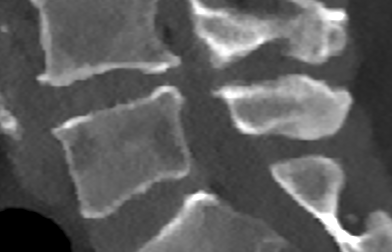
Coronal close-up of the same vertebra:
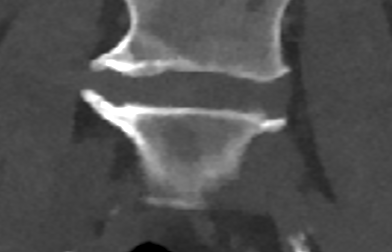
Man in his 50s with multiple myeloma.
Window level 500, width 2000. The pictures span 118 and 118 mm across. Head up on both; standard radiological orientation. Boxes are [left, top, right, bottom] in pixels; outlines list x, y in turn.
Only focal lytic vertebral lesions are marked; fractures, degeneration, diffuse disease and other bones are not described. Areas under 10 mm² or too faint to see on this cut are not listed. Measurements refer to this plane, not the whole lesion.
Sagittal and coronal CT close-ups of one vertebra, 40 keV virtual monoenergetic image; non-contrast, dual-layer spectral CT.
Lumbar spine.
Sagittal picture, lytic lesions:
Focal lytic lesion, 11 mm, at [72, 135, 94, 169].
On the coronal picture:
Focal lytic lesion, partly visible, at [248, 0, 262, 11].
Focal lytic lesion, 16 mm, at [163, 119, 203, 165].
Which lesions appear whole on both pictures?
The lesion at [72, 135, 94, 169] (sagittal) is the one at [163, 119, 203, 165] (coronal): 7 mm front to back, 12 mm side to side, 14 mm tall.